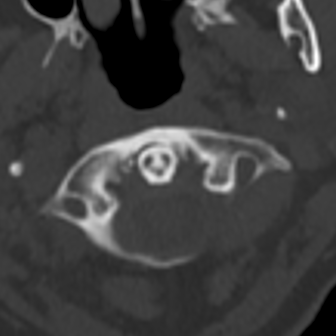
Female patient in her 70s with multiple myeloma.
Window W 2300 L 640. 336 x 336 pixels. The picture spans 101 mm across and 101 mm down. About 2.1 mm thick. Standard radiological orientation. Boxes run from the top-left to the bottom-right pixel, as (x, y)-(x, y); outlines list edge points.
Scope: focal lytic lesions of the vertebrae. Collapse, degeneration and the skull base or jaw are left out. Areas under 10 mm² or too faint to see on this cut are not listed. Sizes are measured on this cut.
Spine CT, axial close-up, conventional image; non-contrast, dual-layer spectral CT.
The slice cuts parts of C1 and C2.
The vertebra's cross-section is at (43, 126)-(289, 264).
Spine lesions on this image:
No lytic lesion was outlined on this cut.